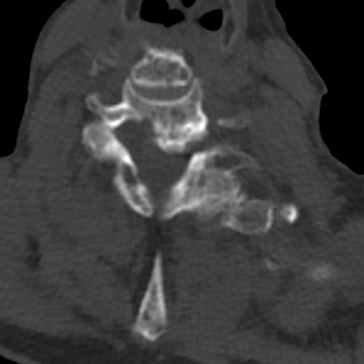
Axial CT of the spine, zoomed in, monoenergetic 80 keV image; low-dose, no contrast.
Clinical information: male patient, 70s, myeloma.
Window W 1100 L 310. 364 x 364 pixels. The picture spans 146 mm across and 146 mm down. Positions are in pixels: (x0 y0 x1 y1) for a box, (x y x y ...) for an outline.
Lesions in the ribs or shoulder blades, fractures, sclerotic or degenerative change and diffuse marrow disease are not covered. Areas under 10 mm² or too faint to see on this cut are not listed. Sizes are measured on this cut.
Cervical and thoracic spine.
Levels in the slice: C5, C6, C7 and T1.
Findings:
Osteolytic lesion, 7 x 5 mm, at (216 156 233 168).
Total: one osteolytic lesion.